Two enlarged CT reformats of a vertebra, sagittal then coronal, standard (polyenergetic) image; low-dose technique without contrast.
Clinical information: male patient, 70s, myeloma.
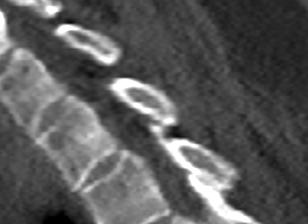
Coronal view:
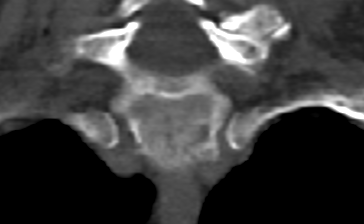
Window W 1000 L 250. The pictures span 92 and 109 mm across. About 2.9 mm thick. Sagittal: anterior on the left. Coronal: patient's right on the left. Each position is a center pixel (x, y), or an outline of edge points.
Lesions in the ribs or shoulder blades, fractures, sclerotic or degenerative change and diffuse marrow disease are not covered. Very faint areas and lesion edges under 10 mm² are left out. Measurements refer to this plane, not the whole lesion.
The pictures show the cervical and thoracic spine.
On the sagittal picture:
Lytic lesion, 6 mm, at center (56, 140).
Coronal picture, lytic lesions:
- Lytic lesion, 6 mm, at center (203, 133).
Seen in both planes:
Sagittal center (56, 140) matches coronal center (203, 133).